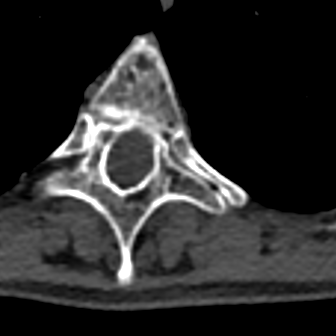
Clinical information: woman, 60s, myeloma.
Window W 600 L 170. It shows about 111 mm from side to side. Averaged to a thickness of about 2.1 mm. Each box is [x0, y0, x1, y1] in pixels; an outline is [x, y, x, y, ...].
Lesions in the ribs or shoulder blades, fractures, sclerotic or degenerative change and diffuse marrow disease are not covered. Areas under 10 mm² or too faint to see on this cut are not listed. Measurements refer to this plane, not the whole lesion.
Spine CT, axial close-up, standard (polyenergetic) image; low-dose technique without contrast.
Region: thoracic spine.
The slice cuts parts of T3 and T4.
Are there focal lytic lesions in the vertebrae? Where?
[{"label": "focal osteolytic lesion", "size": "6 by 5 mm", "location": "[136, 54, 153, 71]"}]